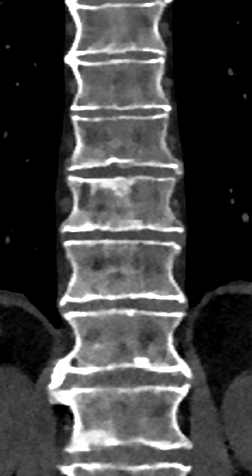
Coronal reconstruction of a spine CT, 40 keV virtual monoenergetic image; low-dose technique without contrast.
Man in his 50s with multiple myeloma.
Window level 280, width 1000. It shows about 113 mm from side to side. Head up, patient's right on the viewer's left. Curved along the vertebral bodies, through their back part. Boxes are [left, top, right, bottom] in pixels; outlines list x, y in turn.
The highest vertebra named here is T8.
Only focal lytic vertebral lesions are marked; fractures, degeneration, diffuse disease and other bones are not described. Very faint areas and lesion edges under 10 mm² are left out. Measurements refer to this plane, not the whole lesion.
Levels shown: T8 to L3.
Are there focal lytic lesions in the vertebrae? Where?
Osteolytic lesion, 8 mm, at [136, 15, 150, 27]. 15 mm osteolytic lesion, at [84, 125, 111, 148]. 11 mm osteolytic lesion, at [78, 183, 90, 206]. Osteolytic lesion, 5 mm, at [93, 205, 103, 214]. Osteolytic lesion, 14 mm, at [91, 258, 120, 270]. 4 mm osteolytic lesion, at [71, 358, 77, 366]. Osteolytic lesion, 9 mm, at [137, 332, 155, 347].
Summary: seven osteolytic lesions.